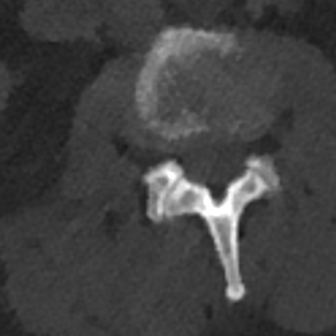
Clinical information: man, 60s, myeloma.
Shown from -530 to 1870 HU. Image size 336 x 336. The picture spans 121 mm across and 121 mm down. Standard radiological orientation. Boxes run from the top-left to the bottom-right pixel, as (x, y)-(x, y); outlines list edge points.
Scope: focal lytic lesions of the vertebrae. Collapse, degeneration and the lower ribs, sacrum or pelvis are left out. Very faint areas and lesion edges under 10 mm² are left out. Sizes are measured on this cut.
Axial CT of the spine, zoomed in, virtual monoenergetic reconstruction at 40 keV; unenhanced low-dose dual-energy scan.
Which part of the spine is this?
Region: lumbar spine.
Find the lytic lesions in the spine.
No lytic lesion is recorded on this cut.